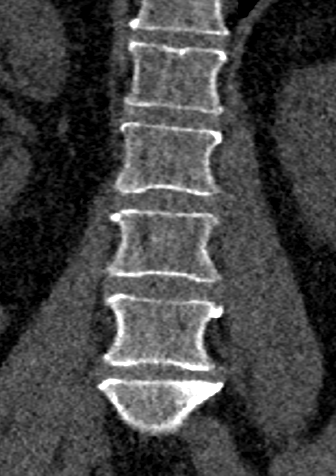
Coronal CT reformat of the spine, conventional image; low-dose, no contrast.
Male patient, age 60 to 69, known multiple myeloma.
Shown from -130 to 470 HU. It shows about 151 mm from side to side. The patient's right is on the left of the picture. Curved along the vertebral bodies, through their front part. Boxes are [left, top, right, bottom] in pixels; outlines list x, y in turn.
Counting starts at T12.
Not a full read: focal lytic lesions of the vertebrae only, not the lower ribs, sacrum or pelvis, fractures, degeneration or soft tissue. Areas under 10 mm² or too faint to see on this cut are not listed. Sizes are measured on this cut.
The image shows T12 to L5.
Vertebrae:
T12: [130, 0, 227, 35]; L1: [124, 42, 225, 112]; L2: [115, 122, 221, 195]; L3: [107, 209, 218, 282]; L4: [104, 294, 222, 369]; L5: [100, 379, 221, 433]
Lesions:
[{"label": "focal lytic lesion", "size": "9 x 5 mm", "location": "[141, 230, 151, 249]"}]